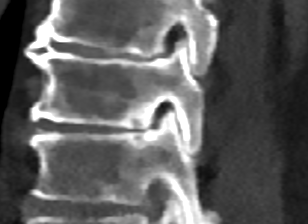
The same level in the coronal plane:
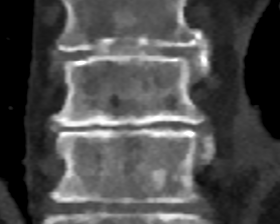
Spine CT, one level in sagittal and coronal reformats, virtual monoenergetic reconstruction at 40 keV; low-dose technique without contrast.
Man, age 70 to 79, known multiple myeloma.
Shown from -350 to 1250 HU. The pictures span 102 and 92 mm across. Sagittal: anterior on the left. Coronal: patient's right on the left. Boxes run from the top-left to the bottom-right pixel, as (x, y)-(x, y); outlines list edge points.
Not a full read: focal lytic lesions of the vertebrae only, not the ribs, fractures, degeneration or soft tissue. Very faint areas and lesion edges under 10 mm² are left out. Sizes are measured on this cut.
The pictures show the thoracic spine.
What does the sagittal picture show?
Focal osteolytic lesion, 13 mm, at (61, 69)-(100, 90).
Focal osteolytic lesion, 8 mm, at (116, 78)-(135, 97).
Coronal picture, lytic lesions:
Focal osteolytic lesion, 8 mm, at (83, 75)-(101, 95).
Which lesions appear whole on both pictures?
Sagittal (116, 78)-(135, 97) matches coronal (83, 75)-(101, 95); AP 6 mm, transverse 6 mm, craniocaudal 7 mm.